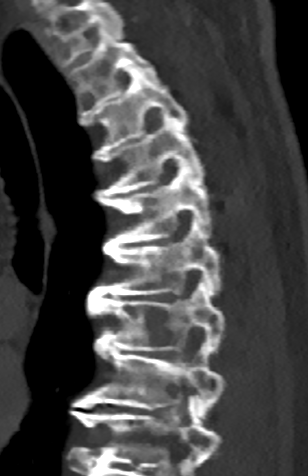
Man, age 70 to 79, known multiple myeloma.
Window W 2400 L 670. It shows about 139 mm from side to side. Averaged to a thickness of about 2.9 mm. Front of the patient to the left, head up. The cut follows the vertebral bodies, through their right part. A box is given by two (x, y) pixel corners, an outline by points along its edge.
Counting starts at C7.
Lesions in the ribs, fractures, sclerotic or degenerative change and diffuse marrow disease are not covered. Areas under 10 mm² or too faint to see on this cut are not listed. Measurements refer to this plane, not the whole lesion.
Sagittal CT reformat of the spine, monoenergetic 40 keV image; low-dose technique without contrast.
Vertebrae in view: C7 to T10.
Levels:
C7: (31, 0)-(54, 14); T1: (50, 0)-(123, 66); T2: (70, 27)-(158, 118); T3: (86, 69)-(187, 153); T4: (100, 115)-(202, 195); T5: (99, 165)-(211, 245); T6: (90, 219)-(219, 298); T7: (88, 282)-(224, 352); T8: (75, 346)-(224, 417); T9: (73, 396)-(219, 473); T10: (73, 459)-(187, 475)
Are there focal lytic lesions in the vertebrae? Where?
Focal lytic lesion, 0.8 x 0.6 cm, seen as 2 separate areas, of which the first was measured, (58, 16)-(72, 31) and (58, 43)-(70, 57).
Focal lytic lesion, 0.8 x 0.6 cm, at (81, 92)-(93, 110).
Focal lytic lesion, 0.5 x 0.3 cm, at (82, 71)-(89, 80).
Focal lytic lesion, 0.8 x 0.6 cm, at (96, 60)-(110, 78).
Focal lytic lesion, 0.6 x 0.4 cm, at (138, 172)-(148, 180).
Focal lytic lesion, 1.6 x 0.5 cm, at (144, 272)-(176, 288).
Focal lytic lesion, 2.0 x 1.2 cm, at (144, 307)-(176, 346).
Focal lytic lesion, 0.7 x 0.5 cm, at (166, 384)-(176, 398).